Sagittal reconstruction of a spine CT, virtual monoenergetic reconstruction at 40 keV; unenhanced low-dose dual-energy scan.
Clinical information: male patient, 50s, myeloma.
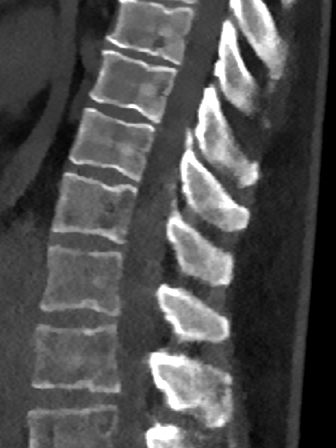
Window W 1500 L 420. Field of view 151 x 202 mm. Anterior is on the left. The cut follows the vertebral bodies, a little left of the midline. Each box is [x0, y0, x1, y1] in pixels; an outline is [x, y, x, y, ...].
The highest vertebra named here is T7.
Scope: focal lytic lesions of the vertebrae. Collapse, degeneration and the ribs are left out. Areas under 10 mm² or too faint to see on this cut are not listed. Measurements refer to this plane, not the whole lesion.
The image shows T7 to L2.
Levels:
T7: [181, 0, 285, 75]
T8: [108, 0, 250, 105]
T9: [91, 51, 257, 187]
T10: [69, 108, 248, 231]
T11: [52, 172, 233, 284]
T12: [41, 246, 229, 342]
L1: [32, 326, 229, 426]
L2: [28, 406, 185, 447]
Recorded lesions:
0.7 x 0.5 cm osteolytic lesion, at [152, 36, 164, 47]. Osteolytic lesion, 0.7 x 0.5 cm, seen as 2 separate areas, of which the first was measured, [99, 215, 114, 228] and [106, 203, 114, 212]. Osteolytic lesion, partly visible, at [42, 430, 53, 447].
In all, three osteolytic lesions on this image.